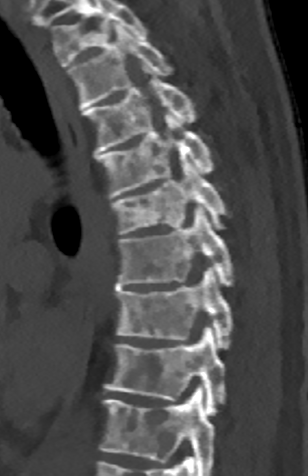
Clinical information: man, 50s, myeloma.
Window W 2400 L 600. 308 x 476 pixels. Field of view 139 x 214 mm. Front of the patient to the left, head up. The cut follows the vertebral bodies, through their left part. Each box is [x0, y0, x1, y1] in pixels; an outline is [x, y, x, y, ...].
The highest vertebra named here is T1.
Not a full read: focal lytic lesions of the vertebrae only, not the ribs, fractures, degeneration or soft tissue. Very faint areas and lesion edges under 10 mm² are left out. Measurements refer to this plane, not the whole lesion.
Sagittal reconstruction of a spine CT, 40 keV virtual monoenergetic image; low-dose technique without contrast.
The image shows T1 to T11.
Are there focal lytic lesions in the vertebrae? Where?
Focal osteolytic lesion, 10 x 6 mm, in 3 parts (size of the first), [82, 17, 98, 33], [44, 2, 65, 16] and [63, 13, 80, 22]. Focal osteolytic lesion, 12 x 6 mm, at [55, 29, 77, 48]. Focal osteolytic lesion, 9 x 7 mm, at [107, 117, 125, 135]. 6 x 3 mm focal osteolytic lesion, at [129, 164, 137, 176]. Focal osteolytic lesion, 6 x 3 mm, at [153, 143, 160, 155]. 4 x 3 mm focal osteolytic lesion, at [155, 166, 163, 173]. Focal osteolytic lesion, 9 x 5 mm, at [143, 262, 163, 274]. 21 x 14 mm focal osteolytic lesion, outline [148, 353, 154, 353, 158, 356, 158, 362, 162, 370, 156, 382, 156, 388, 149, 391, 146, 389, 145, 385, 149, 382, 146, 374, 140, 375, 136, 384, 132, 387, 125, 387, 122, 383, 123, 380, 131, 370, 138, 367, 138, 360, 140, 357]. Focal osteolytic lesion, 7 x 3 mm, at [214, 368, 220, 382]. Focal osteolytic lesion, 23 x 12 mm, in 2 parts (size of the first), outline [155, 408, 163, 409, 169, 413, 167, 418, 157, 428, 176, 434, 176, 439, 171, 449, 166, 452, 162, 458, 157, 455, 159, 444, 157, 439, 148, 430, 144, 418, 145, 413] and [127, 410, 137, 431]. Focal osteolytic lesion, partly shown, at [123, 472, 145, 475].
In all, eleven focal osteolytic lesions on this image.